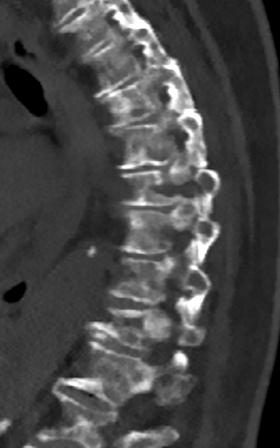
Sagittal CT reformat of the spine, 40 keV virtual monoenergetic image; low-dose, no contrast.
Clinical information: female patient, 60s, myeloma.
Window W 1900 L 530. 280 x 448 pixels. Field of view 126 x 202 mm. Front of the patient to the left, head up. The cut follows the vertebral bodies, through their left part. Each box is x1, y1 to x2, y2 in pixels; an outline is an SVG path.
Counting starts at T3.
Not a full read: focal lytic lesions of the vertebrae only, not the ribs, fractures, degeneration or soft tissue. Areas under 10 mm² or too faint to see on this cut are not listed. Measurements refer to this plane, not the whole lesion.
The image shows T3 to L1.
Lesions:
Focal lytic lesion, 7 by 3 mm, at x1=132 y1=105 x2=147 y2=112.
Focal lytic lesion, 7 by 4 mm, at x1=141 y1=339 x2=155 y2=347.